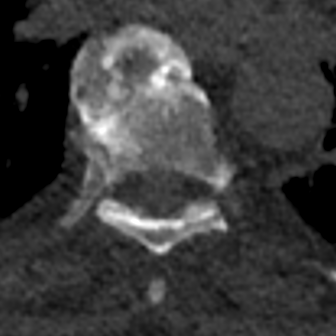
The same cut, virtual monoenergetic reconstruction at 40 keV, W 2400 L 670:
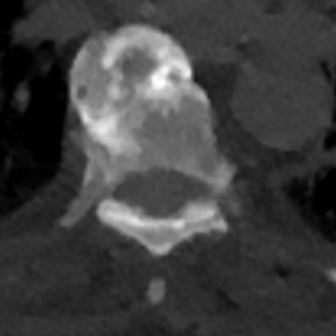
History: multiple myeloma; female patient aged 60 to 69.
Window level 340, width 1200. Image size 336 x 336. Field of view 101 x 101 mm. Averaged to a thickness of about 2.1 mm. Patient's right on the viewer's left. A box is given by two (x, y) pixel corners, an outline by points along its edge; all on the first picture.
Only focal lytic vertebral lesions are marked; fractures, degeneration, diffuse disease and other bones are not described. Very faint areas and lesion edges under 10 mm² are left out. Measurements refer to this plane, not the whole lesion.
Top picture: transverse CT image centered on the spine, standard (polyenergetic) image; non-contrast, dual-layer spectral CT.
Thoracic spine.
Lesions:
Lytic lesion, 10 mm, outline (134, 50) (141, 51) (153, 60) (154, 64) (148, 69) (127, 75) (123, 71) (123, 61) (131, 59).
Total: one lytic lesion.